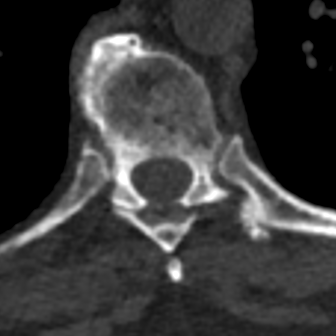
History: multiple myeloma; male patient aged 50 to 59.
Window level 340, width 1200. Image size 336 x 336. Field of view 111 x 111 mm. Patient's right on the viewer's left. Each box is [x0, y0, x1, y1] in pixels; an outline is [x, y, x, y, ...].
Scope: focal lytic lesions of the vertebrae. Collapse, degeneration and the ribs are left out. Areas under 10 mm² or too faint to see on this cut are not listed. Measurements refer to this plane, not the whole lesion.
Transverse CT image centered on the spine, conventional image; low-dose technique without contrast.
Region: thoracic spine.
Levels in the slice: T8 and T9.
Recorded lesions:
Lytic lesion, 14 x 8 mm, at [136, 59, 174, 95]. 6 x 4 mm lytic lesion, at [198, 130, 209, 145].
Summary: two lytic lesions. Largest: 14 x 8 mm.